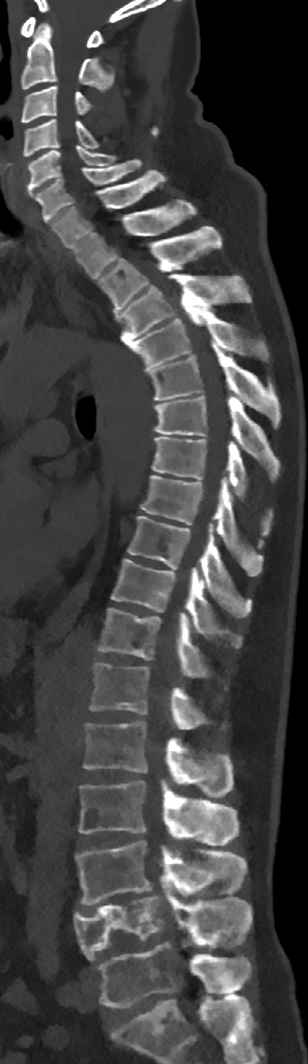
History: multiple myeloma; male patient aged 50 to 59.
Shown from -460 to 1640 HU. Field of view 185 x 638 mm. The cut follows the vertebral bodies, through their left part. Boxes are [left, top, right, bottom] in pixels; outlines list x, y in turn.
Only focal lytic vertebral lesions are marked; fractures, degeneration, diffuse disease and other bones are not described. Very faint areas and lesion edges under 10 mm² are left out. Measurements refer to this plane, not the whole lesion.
Sagittal CT reformat of the spine, 40 keV virtual monoenergetic image; low-dose technique without contrast.
Levels shown: C1 to L5.
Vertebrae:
C1: [22, 17, 101, 47]; C2: [21, 25, 114, 88]; C3: [21, 86, 90, 122]; C4: [24, 119, 98, 155]; C5: [27, 146, 116, 191]; C6: [29, 159, 141, 221]; C7: [52, 170, 165, 247]; T1: [75, 202, 196, 277]; T2: [99, 227, 222, 312]; T3: [115, 274, 249, 341]; T4: [126, 306, 267, 368]; T5: [149, 343, 280, 427]; T6: [154, 396, 279, 480]; T7: [153, 437, 272, 534]; T8: [141, 475, 255, 573]; T9: [127, 517, 251, 615]; T10: [111, 559, 238, 642]; T11: [97, 609, 209, 677]; T12: [89, 663, 207, 729]; L1: [83, 722, 231, 796]; L2: [79, 781, 238, 844]; L3: [76, 841, 246, 904]; L4: [75, 885, 251, 959]; L5: [99, 943, 249, 1007]
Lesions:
Lytic lesion, 6 by 4 mm, at [118, 270, 124, 278]. Lytic lesion, 7 by 4 mm, at [156, 372, 164, 383]. Lytic lesion, 14 by 7 mm, at [156, 536, 168, 558]. Lytic lesion, 11 by 6 mm, at [132, 631, 143, 647]. Lytic lesion, 14 by 9 mm, at [84, 808, 98, 828]. 15 by 8 mm lytic lesion, in 2 parts (size of the first), [86, 922, 101, 942] and [114, 912, 119, 919]. 6 by 5 mm lytic lesion, at [180, 910, 187, 919]. 8 by 6 mm lytic lesion, in 2 parts (size of the first), [156, 958, 165, 971] and [156, 976, 168, 987].
Summary: eight lytic lesions.